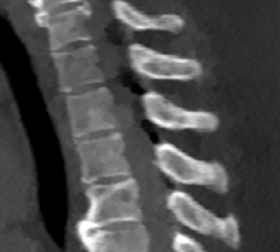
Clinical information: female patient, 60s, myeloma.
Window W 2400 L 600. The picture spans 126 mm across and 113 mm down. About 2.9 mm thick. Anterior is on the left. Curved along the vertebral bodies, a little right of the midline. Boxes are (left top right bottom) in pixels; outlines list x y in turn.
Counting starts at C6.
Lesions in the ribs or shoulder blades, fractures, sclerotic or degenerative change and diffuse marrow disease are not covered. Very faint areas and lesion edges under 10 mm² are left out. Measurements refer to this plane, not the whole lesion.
Spine CT, sagittal reformat, 40 keV virtual monoenergetic image; unenhanced low-dose dual-energy scan.
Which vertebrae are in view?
Levels shown: C6 to T5.
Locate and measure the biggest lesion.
1.0 x 0.4 cm osteolytic lesion, at (76 15 90 33).
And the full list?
1.0 x 0.4 cm osteolytic lesion, at (76 15 90 33).
0.6 x 0.4 cm osteolytic lesion, at (121 190 129 201).